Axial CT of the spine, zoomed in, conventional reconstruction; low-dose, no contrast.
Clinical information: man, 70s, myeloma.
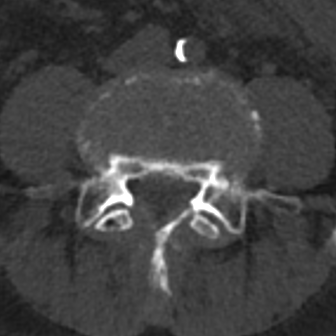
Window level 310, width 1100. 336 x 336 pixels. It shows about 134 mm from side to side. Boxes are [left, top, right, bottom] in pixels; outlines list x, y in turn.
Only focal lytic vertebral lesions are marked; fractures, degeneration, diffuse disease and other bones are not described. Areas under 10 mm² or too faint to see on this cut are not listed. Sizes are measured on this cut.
The slice lies in the lumbar spine.
Vertebra: [28, 154, 301, 288].
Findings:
No focal lytic lesion is marked on this image.